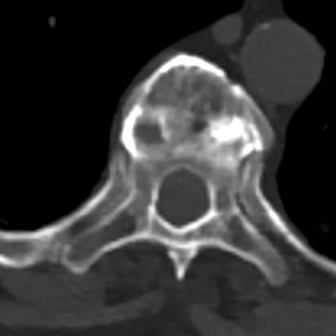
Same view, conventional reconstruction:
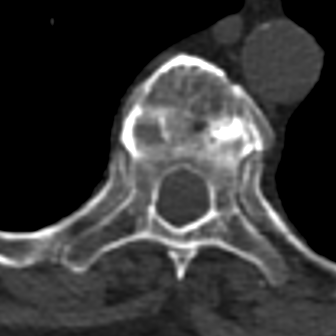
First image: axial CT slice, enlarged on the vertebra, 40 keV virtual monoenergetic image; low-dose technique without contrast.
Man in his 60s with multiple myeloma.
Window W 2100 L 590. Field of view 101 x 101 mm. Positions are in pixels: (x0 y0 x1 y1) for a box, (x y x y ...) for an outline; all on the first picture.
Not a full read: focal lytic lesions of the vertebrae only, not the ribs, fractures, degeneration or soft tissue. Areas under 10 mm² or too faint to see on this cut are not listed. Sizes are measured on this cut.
Region: thoracic spine.
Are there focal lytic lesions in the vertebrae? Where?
7 by 5 mm osteolytic lesion, at (116 216 135 234). Osteolytic lesion, 6 by 4 mm, at (230 225 242 244).
Summary: two osteolytic lesions.